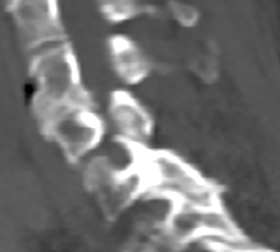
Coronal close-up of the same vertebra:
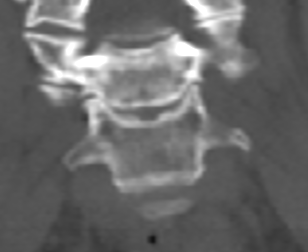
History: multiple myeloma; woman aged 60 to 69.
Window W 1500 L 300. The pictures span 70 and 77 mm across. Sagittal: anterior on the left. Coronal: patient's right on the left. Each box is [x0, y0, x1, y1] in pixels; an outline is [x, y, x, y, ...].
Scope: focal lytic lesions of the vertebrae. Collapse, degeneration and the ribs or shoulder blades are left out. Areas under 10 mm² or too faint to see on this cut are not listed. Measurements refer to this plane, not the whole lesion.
Two enlarged CT reformats of a vertebra, sagittal then coronal, standard (polyenergetic) image; low-dose technique without contrast.
Cervical and thoracic spine.
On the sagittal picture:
0.5 x 0.3 cm osteolytic lesion, at [60, 120, 80, 138].
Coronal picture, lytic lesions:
Osteolytic lesion, 0.5 x 0.4 cm, at [183, 108, 201, 129].